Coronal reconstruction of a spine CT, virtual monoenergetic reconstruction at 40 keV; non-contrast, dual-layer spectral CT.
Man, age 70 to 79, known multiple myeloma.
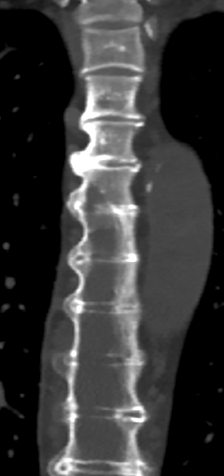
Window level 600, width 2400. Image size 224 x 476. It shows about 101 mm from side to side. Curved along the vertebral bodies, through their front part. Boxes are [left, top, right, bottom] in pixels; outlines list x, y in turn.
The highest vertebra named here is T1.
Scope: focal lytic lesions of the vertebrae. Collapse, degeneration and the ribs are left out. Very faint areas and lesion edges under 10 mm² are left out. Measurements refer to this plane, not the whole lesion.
Levels shown: T1 to T11.
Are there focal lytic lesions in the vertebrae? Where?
Osteolytic lesion, 0.9 x 0.8 cm, at [85, 186, 104, 204]. Osteolytic lesion, 1.3 x 1.2 cm, at [90, 226, 115, 252]. 2.2 x 1.5 cm osteolytic lesion, at [83, 263, 117, 302]. 2.4 x 1.9 cm osteolytic lesion, outline [92, 312, 110, 316, 112, 330, 118, 336, 120, 343, 116, 350, 110, 349, 103, 356, 80, 358, 81, 316]. 2.6 x 2.0 cm osteolytic lesion, outline [82, 363, 105, 365, 120, 370, 118, 381, 121, 389, 125, 391, 120, 405, 88, 407, 79, 404, 74, 392, 74, 380, 77, 369]. Osteolytic lesion, 2.6 x 1.9 cm, outline [81, 418, 102, 418, 117, 423, 121, 428, 125, 448, 120, 459, 79, 457, 81, 451, 77, 446, 74, 432].
Summary: six osteolytic lesions.